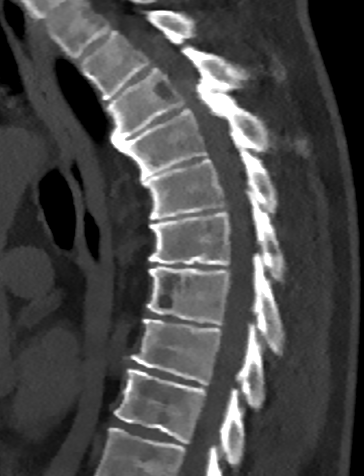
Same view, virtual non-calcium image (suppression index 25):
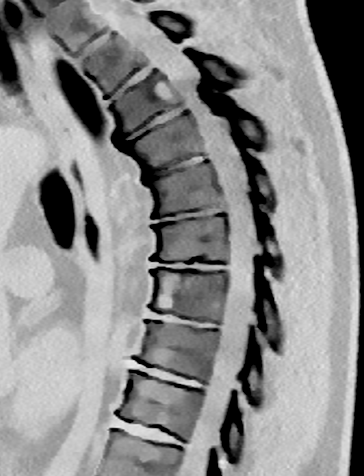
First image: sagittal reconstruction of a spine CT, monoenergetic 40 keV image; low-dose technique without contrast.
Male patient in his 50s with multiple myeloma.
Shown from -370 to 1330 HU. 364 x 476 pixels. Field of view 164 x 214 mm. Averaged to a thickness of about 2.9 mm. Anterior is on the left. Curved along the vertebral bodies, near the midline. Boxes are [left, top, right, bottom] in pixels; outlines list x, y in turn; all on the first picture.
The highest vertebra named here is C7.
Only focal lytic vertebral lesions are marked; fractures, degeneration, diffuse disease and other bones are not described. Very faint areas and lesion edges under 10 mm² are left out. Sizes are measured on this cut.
The image shows C7 to T10.
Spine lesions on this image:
[{"label": "focal lytic lesion", "size": "0.4 x 0.4 cm", "location": "[77, 34, 86, 42]"},
{"label": "focal lytic lesion", "size": "1.0 x 0.6 cm", "location": "[155, 81, 173, 100]"},
{"label": "focal lytic lesion", "size": "1.7 x 0.7 cm", "location": "[159, 275, 180, 308]"},
{"label": "focal lytic lesion", "size": "0.7 x 0.5 cm", "location": "[157, 412, 169, 423]"}]